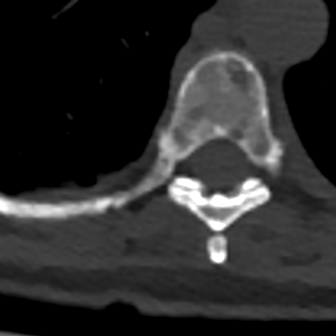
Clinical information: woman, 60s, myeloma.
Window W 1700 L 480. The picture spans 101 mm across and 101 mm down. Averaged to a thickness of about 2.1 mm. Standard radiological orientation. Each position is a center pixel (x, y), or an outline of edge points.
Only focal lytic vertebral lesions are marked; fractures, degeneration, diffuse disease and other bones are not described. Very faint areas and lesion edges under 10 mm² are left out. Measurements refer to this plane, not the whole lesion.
Spine CT, axial close-up, monoenergetic 40 keV image; low-dose, no contrast.
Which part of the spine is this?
The slice lies in the thoracic spine.
The slice cuts parts of T5, T6 and T7.
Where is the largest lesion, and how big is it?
8 x 5 mm lytic lesion, at center (237, 78).
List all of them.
- 8 x 5 mm lytic lesion, at center (237, 78).
- 6 x 4 mm lytic lesion, at center (261, 145).